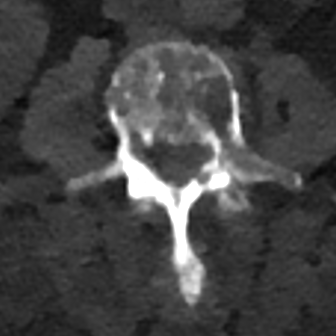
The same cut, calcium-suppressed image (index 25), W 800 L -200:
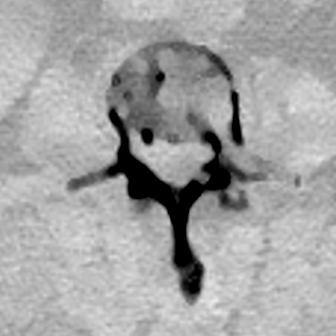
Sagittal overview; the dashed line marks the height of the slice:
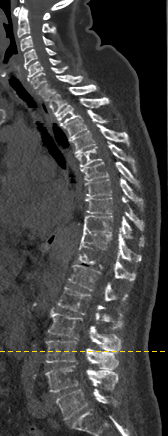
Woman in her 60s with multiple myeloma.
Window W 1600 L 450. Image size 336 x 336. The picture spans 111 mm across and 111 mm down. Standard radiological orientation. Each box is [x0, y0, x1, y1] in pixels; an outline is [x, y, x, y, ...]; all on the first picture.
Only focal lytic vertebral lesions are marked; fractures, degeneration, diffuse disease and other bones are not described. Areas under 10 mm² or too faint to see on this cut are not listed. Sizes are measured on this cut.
First image: axial CT of the spine, zoomed in, virtual monoenergetic reconstruction at 40 keV; unenhanced low-dose dual-energy scan.
The slice cuts parts of L2 and L3.
L3 lies at [73, 42, 300, 266].
Spine lesions on this image:
8 x 4 mm focal osteolytic lesion, at [115, 94, 128, 115]. 4 x 4 mm focal osteolytic lesion, at [135, 60, 146, 71]. Focal osteolytic lesion, 22 x 14 mm, seen as 2 separate areas, of which the first was measured, [187, 75, 231, 139] and outline [164, 48, 170, 49, 177, 56, 201, 54, 208, 61, 203, 71, 191, 71, 187, 63, 182, 67, 179, 73, 179, 92, 169, 106, 157, 97, 165, 81, 165, 73, 159, 67, 157, 54].
In all, three focal osteolytic lesions on this image. The largest measures 22 x 14 mm.